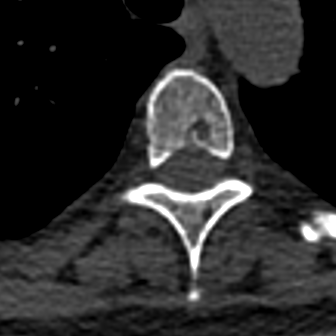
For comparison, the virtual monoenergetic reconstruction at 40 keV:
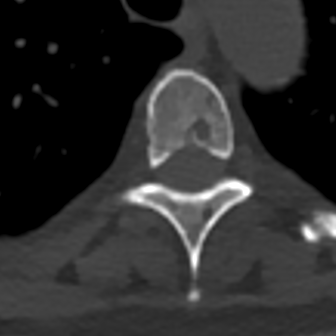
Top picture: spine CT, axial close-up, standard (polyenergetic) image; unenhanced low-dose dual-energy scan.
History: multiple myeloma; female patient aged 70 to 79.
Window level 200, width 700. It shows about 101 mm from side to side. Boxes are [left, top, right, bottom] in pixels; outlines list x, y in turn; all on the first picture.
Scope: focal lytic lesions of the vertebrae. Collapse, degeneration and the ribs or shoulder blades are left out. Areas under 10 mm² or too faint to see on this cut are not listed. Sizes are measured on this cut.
Region: thoracic spine.
The slice passes through T4.
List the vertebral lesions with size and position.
- 7 by 5 mm lytic lesion, at [190, 119, 208, 139].